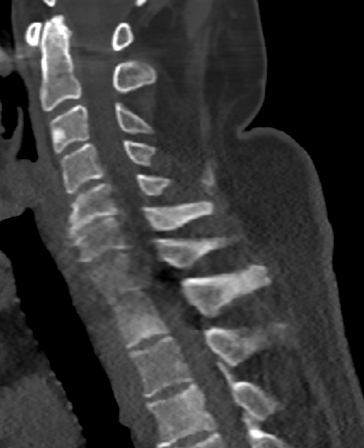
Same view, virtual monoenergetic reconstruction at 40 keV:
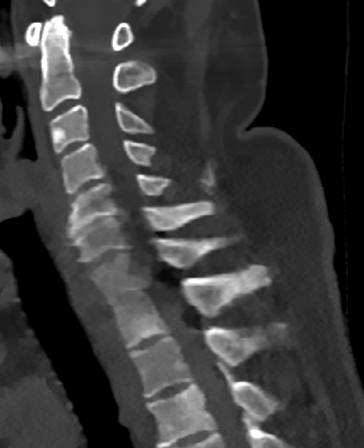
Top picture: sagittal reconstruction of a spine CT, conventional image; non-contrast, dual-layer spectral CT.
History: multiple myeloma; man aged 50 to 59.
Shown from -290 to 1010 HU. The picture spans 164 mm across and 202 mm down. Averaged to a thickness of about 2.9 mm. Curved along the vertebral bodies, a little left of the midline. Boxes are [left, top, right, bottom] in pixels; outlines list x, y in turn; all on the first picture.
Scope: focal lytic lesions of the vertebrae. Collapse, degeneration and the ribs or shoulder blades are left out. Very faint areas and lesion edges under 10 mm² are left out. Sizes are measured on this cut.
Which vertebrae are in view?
Levels shown: C1 to T4.
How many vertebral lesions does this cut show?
One focal lytic lesion.
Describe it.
5 mm focal lytic lesion, at [90, 201, 101, 208].